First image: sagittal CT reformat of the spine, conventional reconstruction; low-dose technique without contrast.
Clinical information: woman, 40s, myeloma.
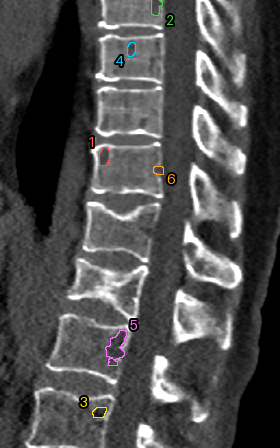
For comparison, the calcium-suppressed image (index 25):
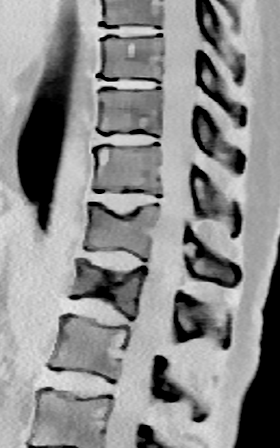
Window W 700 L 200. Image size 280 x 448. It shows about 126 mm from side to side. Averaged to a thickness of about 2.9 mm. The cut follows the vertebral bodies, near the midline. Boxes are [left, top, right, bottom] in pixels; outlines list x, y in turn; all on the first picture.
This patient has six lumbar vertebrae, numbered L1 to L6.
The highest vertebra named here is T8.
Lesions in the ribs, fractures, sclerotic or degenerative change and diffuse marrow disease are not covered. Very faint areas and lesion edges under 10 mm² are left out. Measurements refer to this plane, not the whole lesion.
Vertebrae in view: T8 to L3.
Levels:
T8: [98, 0, 242, 82]; T9: [96, 34, 247, 126]; T10: [96, 87, 244, 173]; T11: [91, 143, 240, 237]; T12: [83, 202, 240, 287]; L1: [67, 258, 231, 348]; L2: [46, 314, 208, 420]; L3: [26, 388, 165, 447]
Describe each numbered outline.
1. 8 x 4 mm lytic lesion, at [100, 148, 108, 164].
2. Partly shown lytic lesion, at [152, 0, 161, 14].
3. 6 x 4 mm lytic lesion, at [93, 408, 105, 416].
4. 6 x 3 mm lytic lesion, at [128, 43, 134, 55].
5. 17 x 8 mm lytic lesion, outline [120, 331, 125, 332, 123, 341, 118, 347, 123, 354, 112, 359, 116, 364, 109, 364, 109, 360, 113, 357, 107, 355, 106, 348, 111, 345, 111, 339, 115, 338].
6. 4 x 3 mm lytic lesion, at [154, 167, 162, 173].